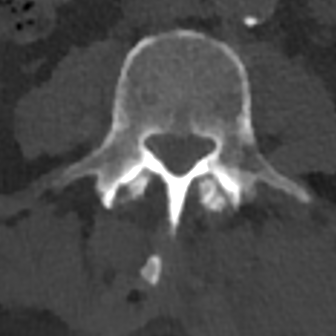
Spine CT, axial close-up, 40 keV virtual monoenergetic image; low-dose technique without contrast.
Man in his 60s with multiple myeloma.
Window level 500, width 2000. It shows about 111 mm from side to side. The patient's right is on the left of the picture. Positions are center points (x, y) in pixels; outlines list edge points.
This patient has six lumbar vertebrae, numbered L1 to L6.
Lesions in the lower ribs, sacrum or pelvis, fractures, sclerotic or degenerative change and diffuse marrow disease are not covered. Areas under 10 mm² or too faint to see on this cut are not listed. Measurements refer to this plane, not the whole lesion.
Region: lumbar spine.
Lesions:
No lytic lesion was outlined on this cut.